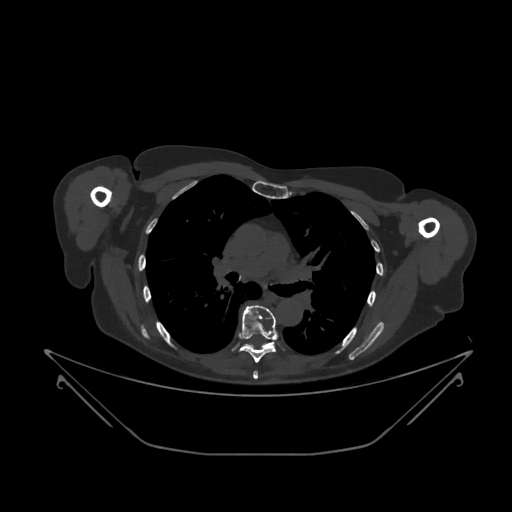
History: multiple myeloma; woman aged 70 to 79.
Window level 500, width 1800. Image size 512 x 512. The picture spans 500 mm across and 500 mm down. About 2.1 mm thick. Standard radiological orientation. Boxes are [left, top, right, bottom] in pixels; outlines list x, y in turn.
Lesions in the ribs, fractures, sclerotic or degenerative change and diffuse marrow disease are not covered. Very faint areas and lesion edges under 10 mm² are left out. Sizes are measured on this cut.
Transverse CT image of the body, monoenergetic 40 keV image; low-dose, no contrast.
Region: thoracic spine.
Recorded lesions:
| Label | Size on this cut | Position |
|---|---|---|
| focal lytic lesion | 2.7 x 1.4 cm | [257, 308, 272, 331] |